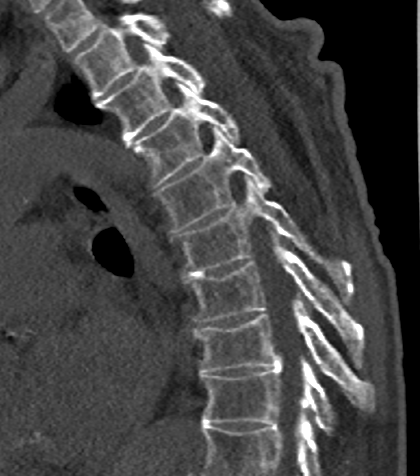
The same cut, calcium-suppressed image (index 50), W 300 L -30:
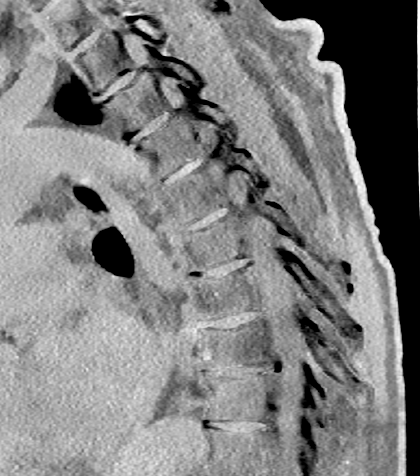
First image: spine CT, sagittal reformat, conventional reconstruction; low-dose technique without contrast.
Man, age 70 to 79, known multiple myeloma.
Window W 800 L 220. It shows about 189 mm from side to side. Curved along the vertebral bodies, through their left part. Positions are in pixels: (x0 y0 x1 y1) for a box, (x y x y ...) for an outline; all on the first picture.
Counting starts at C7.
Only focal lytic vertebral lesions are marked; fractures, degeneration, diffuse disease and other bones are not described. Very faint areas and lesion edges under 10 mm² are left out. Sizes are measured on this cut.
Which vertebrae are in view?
Vertebrae in view: C7 to T10.
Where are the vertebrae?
C7: (29 0 49 12); T1: (45 0 139 51); T2: (75 0 229 96); T3: (99 46 204 143); T4: (129 85 238 183); T5: (156 128 270 233); T6: (173 180 352 301); T7: (186 235 363 365); T8: (195 300 374 411); T9: (201 361 333 431); T10: (203 416 320 475)
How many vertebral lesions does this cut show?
Five focal lytic lesions.
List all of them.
Focal lytic lesion, 10 x 5 mm, at (56 1 71 19).
Focal lytic lesion, 13 x 9 mm, at (113 92 141 112); attenuation near 50 HU.
Focal lytic lesion, 16 x 8 mm, outline (151 138 169 138 176 141 166 143 163 148 164 155 160 155 156 153 153 148 143 146 143 142 148 141); attenuation near 70 HU.
Focal lytic lesion, 8 x 5 mm, at (221 336 232 353).
Focal lytic lesion, 18 x 12 mm, at (214 433 243 467); attenuation near 10 HU.